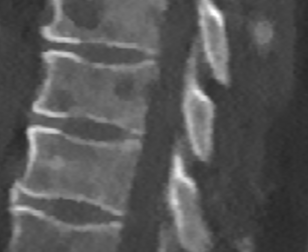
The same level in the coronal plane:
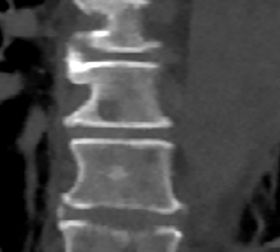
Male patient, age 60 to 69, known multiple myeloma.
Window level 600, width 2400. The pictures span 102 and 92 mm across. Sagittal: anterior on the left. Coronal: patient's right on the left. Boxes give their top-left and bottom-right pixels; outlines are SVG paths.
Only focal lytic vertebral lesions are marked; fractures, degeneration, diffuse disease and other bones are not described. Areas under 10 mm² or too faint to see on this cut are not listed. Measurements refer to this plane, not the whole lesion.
Spine CT, one level in sagittal and coronal reformats, 40 keV virtual monoenergetic image; low-dose technique without contrast.
The pictures show the thoracic spine.
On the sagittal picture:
Partly visible lytic lesion, at x1=62 y1=0 x2=101 y2=31. Lytic lesion, 8 x 7 mm, at x1=51 y1=88 x2=75 y2=111. Lytic lesion, 9 x 6 mm, at x1=115 y1=74 x2=132 y2=99.
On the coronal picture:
9 x 7 mm lytic lesion, at x1=98 y1=97 x2=120 y2=120. Lytic lesion, 5 x 3 mm, at x1=146 y1=151 x2=156 y2=164.
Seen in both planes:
Sagittal x1=51 y1=88 x2=75 y2=111 matches coronal x1=98 y1=97 x2=120 y2=120; AP 8 mm, transverse 7 mm, craniocaudal 8 mm.